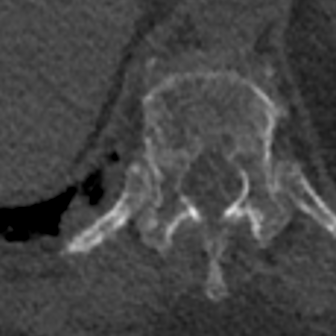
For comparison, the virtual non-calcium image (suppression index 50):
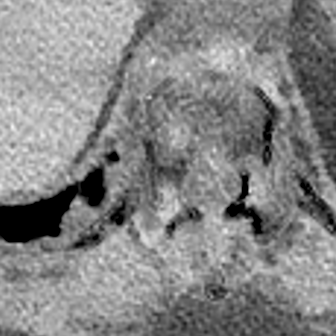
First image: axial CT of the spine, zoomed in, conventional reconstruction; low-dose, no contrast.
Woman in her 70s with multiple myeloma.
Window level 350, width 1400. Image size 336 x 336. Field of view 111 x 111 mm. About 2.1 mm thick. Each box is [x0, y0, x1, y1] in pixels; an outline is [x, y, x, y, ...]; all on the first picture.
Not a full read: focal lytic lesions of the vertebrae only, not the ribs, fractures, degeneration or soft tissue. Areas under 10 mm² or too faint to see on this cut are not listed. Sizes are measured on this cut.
Thoracic spine.
Recorded lesions:
| Label | Size on this cut | Position |
|---|---|---|
| focal osteolytic lesion | 13 x 6 mm | [158, 179, 177, 218] |
| focal osteolytic lesion | 8 x 5 mm | [170, 123, 186, 148] |
| focal osteolytic lesion | 5 x 3 mm | [238, 155, 253, 165] |
| focal osteolytic lesion | 9 x 6 mm | [248, 181, 268, 205] |